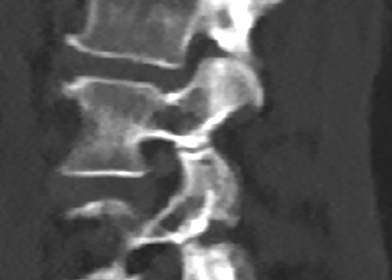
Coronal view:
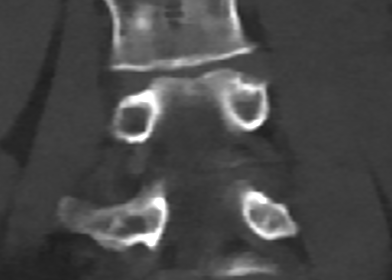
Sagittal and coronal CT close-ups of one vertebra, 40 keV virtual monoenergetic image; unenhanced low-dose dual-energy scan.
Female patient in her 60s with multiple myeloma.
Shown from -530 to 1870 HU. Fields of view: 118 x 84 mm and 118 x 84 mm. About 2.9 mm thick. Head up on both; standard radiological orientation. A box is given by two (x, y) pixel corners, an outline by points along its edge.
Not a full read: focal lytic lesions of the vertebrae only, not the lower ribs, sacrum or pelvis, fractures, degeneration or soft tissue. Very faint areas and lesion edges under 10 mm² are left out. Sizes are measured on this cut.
Lumbar spine.
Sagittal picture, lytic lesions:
| Finding | Size | Location |
|---|---|---|
| lytic lesion | 9 x 6 mm | (153, 108)-(181, 130) |
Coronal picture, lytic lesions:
| Label | Size on this cut | Position |
|---|---|---|
| lytic lesion | partly visible | (117, 0)-(132, 15) |
| lytic lesion | 7 x 6 mm | (126, 110)-(145, 131) |
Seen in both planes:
Sagittal (153, 108)-(181, 130) matches coronal (126, 110)-(145, 131); AP 8 mm, transverse 6 mm, craniocaudal 7 mm.